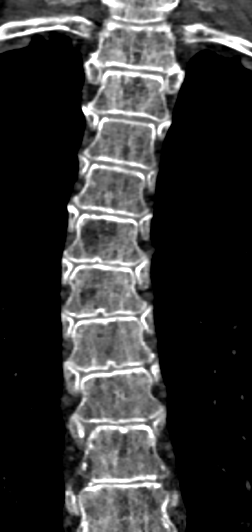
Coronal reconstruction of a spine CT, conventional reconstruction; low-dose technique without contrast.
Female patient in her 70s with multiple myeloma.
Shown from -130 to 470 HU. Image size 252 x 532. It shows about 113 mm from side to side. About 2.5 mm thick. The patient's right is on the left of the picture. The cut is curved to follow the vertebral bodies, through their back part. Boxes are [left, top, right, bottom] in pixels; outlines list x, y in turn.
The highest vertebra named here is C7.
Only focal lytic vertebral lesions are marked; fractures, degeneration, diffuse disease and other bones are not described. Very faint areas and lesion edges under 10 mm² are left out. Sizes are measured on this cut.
The image shows C7 to T10.
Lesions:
5 by 3 mm focal lytic lesion, at [134, 52, 140, 61]. 13 by 11 mm focal lytic lesion, at [121, 78, 147, 102]. 16 by 11 mm focal lytic lesion, at [83, 220, 111, 249]. Focal lytic lesion, 10 by 6 mm, at [81, 289, 96, 307]. 6 by 3 mm focal lytic lesion, at [109, 323, 116, 335]. Focal lytic lesion, 8 by 4 mm, at [84, 458, 93, 475]. 4 by 4 mm focal lytic lesion, at [86, 506, 94, 514]. 12 by 5 mm focal lytic lesion, at [140, 487, 156, 509].
In all, eight focal lytic lesions on this image. The largest measures 16 by 11 mm.